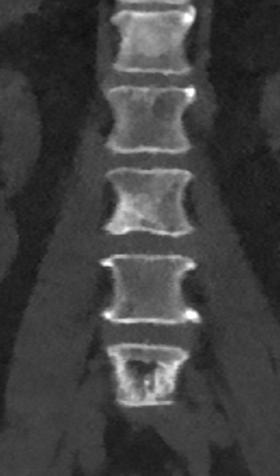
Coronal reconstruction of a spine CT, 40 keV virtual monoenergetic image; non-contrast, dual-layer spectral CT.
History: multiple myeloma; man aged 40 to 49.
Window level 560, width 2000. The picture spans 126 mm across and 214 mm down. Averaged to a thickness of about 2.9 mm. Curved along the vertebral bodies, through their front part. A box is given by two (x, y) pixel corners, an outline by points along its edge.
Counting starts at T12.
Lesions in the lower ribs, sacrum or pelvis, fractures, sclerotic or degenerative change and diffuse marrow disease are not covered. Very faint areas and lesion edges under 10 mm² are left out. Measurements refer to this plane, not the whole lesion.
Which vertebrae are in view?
Levels shown: T12 to L5.
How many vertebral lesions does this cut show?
One focal lytic lesion.
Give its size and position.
- 14 mm focal lytic lesion, outline (129, 360) (156, 363) (156, 366) (152, 370) (152, 373) (146, 374) (140, 380) (127, 375) (127, 368) (125, 366).